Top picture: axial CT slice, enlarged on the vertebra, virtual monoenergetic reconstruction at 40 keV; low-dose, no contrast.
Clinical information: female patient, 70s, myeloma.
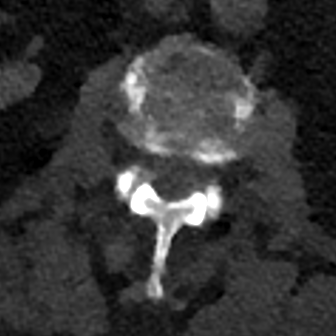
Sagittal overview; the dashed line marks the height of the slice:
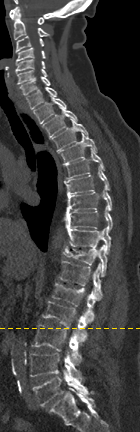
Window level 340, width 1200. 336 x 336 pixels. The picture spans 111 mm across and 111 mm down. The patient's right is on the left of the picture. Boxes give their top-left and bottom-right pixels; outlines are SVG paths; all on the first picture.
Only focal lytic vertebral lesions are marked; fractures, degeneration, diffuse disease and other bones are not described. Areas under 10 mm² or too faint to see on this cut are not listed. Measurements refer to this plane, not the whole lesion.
Levels in the slice: L2 and L3.
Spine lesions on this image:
No lytic lesion is recorded on this cut.